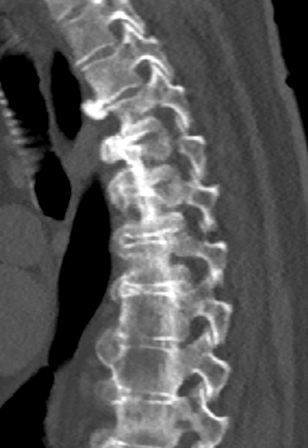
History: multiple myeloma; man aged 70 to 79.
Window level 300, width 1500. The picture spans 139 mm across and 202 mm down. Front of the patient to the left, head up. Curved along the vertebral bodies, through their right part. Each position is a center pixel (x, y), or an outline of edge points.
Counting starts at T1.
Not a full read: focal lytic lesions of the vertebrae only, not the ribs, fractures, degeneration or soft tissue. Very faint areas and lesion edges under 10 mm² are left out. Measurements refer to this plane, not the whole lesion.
Sagittal CT reformat of the spine, standard (polyenergetic) image; low-dose technique without contrast.
Levels shown: T1 to T10.
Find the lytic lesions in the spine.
18 by 13 mm focal lytic lesion, outline (135, 303) (144, 303) (151, 309) (150, 312) (144, 313) (140, 317) (142, 321) (141, 326) (143, 328) (152, 327) (157, 331) (156, 335) (147, 335) (137, 331) (133, 339) (128, 336) (131, 328) (135, 325) (137, 318) (137, 314) (133, 308); mean about 150 HU. Focal lytic lesion, 20 by 13 mm, at center (142, 363); mean about 90 HU.
Total: two focal lytic lesions. Largest: 20 by 13 mm.